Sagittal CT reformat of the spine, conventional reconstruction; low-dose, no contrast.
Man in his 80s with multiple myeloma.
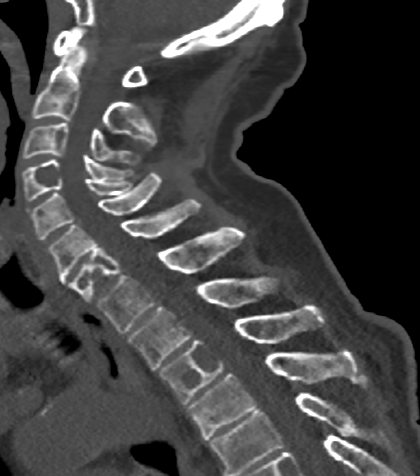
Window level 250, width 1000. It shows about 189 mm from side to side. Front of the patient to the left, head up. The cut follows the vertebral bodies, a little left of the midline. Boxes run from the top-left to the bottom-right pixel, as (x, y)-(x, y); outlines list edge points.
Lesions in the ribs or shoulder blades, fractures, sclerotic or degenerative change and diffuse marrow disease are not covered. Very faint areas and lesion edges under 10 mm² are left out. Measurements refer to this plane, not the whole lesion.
Vertebrae in view: C1 to T6.
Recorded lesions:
[{"label": "focal lytic lesion", "size": "7 x 4 mm", "location": "(55, 129)-(63, 144)"},
{"label": "focal lytic lesion", "size": "11 x 10 mm", "location": "(36, 165)-(59, 186)"},
{"label": "focal lytic lesion", "size": "5 x 4 mm", "location": "(62, 255)-(71, 264)"},
{"label": "focal lytic lesion", "size": "12 x 6 mm", "location": "in 2 parts (size of the first), (79, 269)-(103, 288) and (95, 257)-(114, 269)"},
{"label": "focal lytic lesion", "size": "7 x 4 mm", "location": "(110, 301)-(123, 315)"},
{"label": "focal lytic lesion", "size": "5 x 3 mm", "location": "(151, 348)-(158, 359)"},
{"label": "focal lytic lesion", "size": "9 x 8 mm", "location": "(181, 369)-(200, 388)"},
{"label": "focal lytic lesion", "size": "14 x 10 mm", "location": "(192, 345)-(217, 371)"},
{"label": "focal lytic lesion", "size": "partly shown", "location": "(279, 458)-(298, 475)"}]